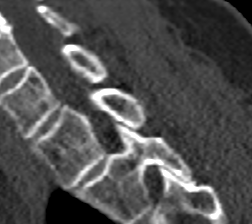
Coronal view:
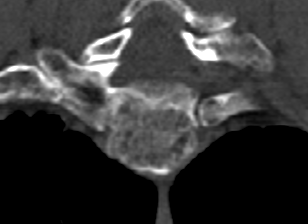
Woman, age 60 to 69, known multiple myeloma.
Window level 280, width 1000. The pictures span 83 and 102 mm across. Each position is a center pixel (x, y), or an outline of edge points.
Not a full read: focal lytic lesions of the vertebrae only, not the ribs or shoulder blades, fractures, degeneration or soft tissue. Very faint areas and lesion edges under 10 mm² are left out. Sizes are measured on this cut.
Two enlarged CT reformats of a vertebra, sagittal then coronal, standard (polyenergetic) image; low-dose, no contrast.
The pictures show the cervical and thoracic spine.
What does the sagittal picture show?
13 by 5 mm osteolytic lesion, outline (44, 149) (57, 149) (60, 158) (64, 160) (61, 165) (76, 171) (62, 175) (48, 155) (43, 152).
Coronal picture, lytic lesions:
Osteolytic lesion, 9 by 4 mm, at center (180, 144).
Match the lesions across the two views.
The lesion at center (59, 162) (sagittal) is the one at center (180, 144) (coronal).